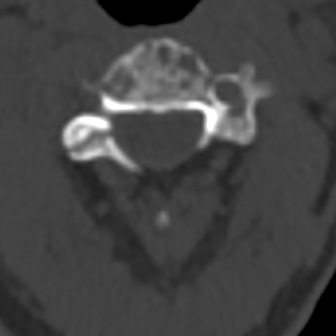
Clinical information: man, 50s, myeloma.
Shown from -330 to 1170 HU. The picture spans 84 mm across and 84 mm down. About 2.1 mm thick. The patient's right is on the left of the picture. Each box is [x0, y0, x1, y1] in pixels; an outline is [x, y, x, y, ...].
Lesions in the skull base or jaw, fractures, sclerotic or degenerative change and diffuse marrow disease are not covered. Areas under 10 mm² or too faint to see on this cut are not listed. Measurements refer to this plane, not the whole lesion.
Axial CT of the spine, zoomed in, conventional reconstruction; unenhanced low-dose dual-energy scan.
The slice lies in the cervical spine.
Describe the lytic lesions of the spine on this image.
| Label | Size on this cut | Position |
|---|---|---|
| focal osteolytic lesion | 5 x 4 mm | [178, 55, 195, 73] |